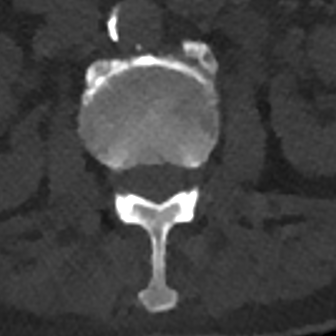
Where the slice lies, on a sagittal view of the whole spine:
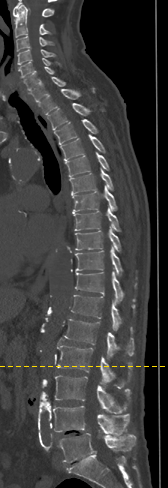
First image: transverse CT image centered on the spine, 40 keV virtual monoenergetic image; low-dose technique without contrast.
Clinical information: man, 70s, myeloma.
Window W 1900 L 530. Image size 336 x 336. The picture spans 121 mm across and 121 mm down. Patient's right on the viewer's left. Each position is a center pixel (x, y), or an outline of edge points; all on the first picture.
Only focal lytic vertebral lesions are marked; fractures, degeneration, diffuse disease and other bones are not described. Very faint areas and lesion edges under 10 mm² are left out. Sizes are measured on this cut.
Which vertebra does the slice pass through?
Levels in the slice: L2 and L3.
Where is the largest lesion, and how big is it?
No lytic lesion was outlined on this cut.